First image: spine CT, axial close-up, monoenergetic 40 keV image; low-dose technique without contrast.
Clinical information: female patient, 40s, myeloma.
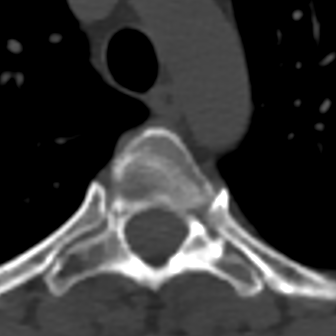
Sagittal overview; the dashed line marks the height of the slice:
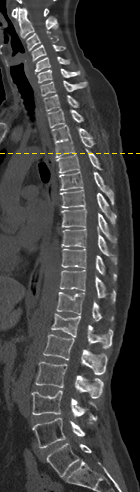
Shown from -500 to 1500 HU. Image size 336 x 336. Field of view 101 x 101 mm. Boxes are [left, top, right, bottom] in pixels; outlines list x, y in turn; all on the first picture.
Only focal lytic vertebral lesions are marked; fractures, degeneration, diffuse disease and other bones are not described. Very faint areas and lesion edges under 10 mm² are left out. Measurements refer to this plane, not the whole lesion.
Levels in the slice: T4 and T5.
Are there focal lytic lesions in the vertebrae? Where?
No focal lytic lesion is marked on this image.